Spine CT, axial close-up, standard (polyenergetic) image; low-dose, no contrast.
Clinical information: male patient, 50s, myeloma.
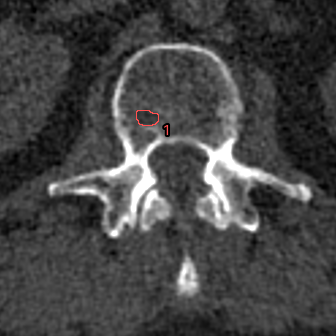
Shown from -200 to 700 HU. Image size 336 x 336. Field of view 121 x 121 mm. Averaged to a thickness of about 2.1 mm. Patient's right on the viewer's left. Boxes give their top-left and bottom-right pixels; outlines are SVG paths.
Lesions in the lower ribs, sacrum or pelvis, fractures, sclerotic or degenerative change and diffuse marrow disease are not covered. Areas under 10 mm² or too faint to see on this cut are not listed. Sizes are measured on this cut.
Lumbar spine.
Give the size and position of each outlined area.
1. 8 x 5 mm osteolytic lesion, at x1=137 y1=111 x2=157 y2=124.